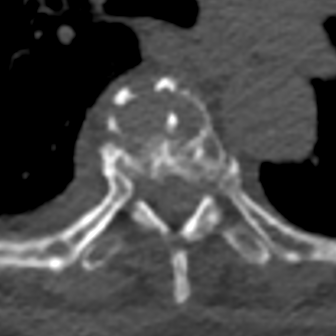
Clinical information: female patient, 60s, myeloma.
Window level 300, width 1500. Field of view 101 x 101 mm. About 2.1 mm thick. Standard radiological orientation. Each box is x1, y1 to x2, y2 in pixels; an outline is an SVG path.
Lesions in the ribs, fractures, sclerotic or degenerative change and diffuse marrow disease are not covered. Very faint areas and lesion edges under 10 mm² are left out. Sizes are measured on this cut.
Axial CT of the spine, zoomed in, conventional image; low-dose technique without contrast.
Thoracic spine.
Recorded lesions:
- 26 x 19 mm focal osteolytic lesion, in 2 parts (size of the first), outline M143 88L157 93L167 91L188 101L202 116L198 132L187 138L178 129L180 118L168 110L163 115V131L139 136L137 141L143 144V148L139 155L131 154L120 139L122 130L115 110L132 101Z and x1=206 y1=141 x2=218 y2=157; attenuation near 70 HU.